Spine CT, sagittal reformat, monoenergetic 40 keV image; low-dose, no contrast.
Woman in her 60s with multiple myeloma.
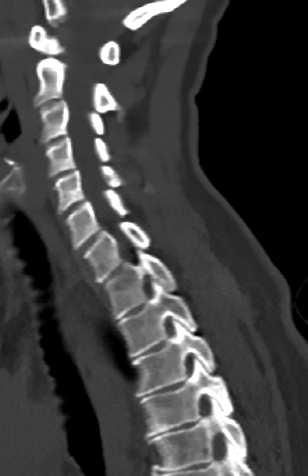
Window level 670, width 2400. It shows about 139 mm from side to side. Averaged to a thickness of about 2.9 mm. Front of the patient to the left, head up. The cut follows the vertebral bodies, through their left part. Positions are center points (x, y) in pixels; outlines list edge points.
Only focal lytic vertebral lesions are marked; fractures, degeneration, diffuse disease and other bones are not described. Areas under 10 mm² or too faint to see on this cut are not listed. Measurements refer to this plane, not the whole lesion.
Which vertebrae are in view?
The image shows C1 to T6.
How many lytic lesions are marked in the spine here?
No focal lytic lesion is marked on this image.